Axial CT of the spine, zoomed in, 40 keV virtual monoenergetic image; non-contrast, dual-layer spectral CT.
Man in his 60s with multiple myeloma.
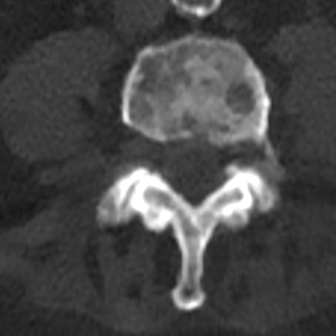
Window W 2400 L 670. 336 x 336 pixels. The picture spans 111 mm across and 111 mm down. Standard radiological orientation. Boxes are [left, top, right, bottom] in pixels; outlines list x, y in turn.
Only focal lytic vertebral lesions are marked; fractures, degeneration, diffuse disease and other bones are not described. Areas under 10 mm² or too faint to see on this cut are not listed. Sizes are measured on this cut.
Lumbar spine.
The slice cuts parts of L4 and L5.
Vertebra: [120, 37, 281, 308].
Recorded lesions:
Lytic lesion, 22 x 8 mm, in 2 parts (size of the first), outline [145, 58, 154, 59, 157, 64, 157, 77, 153, 92, 140, 91, 140, 100, 147, 102, 152, 111, 150, 116, 140, 122, 132, 118, 129, 100, 135, 93, 135, 83, 144, 78, 139, 70] and outline [180, 46, 190, 47, 189, 57, 181, 63, 181, 67, 190, 77, 190, 84, 179, 82, 175, 86, 175, 97, 171, 100, 170, 77, 173, 71, 170, 66, 176, 59, 176, 51]. 11 x 8 mm lytic lesion, outline [241, 83, 247, 84, 252, 91, 252, 109, 248, 113, 244, 111, 244, 103, 241, 101, 233, 104, 227, 103, 227, 91, 233, 85].
Summary: two lytic lesions. Largest: 22 x 8 mm.